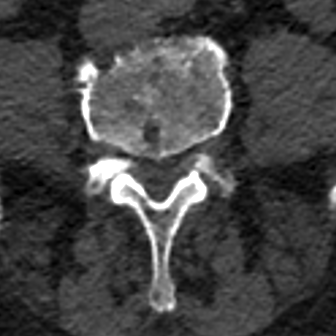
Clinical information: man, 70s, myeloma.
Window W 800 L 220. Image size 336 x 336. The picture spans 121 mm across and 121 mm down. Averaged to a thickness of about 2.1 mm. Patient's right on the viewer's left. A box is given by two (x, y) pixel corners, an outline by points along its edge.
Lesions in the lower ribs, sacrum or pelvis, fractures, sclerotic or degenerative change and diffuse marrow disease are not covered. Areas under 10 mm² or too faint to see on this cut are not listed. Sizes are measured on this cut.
Axial CT of the spine, zoomed in, conventional reconstruction; unenhanced low-dose dual-energy scan.
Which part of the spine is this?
Region: lumbar spine.
Vertebra: (76, 37)-(231, 310).
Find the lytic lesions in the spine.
Osteolytic lesion, 0.8 x 0.6 cm, at (144, 124)-(159, 145).